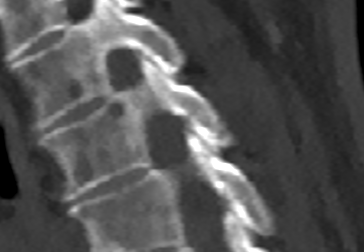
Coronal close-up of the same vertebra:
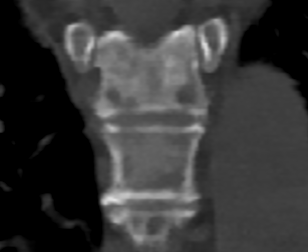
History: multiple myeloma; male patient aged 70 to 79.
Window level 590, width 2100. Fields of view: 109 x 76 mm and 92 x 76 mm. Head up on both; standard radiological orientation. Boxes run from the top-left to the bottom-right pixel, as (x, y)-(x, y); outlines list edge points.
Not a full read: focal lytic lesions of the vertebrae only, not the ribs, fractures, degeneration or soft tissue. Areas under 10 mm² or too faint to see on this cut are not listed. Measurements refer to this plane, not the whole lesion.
Spine CT, one level in sagittal and coronal reformats, 40 keV virtual monoenergetic image; unenhanced low-dose dual-energy scan.
Thoracic spine.
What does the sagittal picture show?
[{"label": "focal osteolytic lesion", "size": "partly shown", "location": "(9, 0)-(27, 12)"},
{"label": "focal osteolytic lesion", "size": "5 x 3 mm", "location": "(28, 64)-(40, 78)"},
{"label": "focal osteolytic lesion", "size": "6 x 3 mm", "location": "(69, 80)-(80, 98)"},
{"label": "focal osteolytic lesion", "size": "10 x 6 mm", "location": "(74, 152)-(92, 183)"},
{"label": "focal osteolytic lesion", "size": "5 x 4 mm", "location": "(108, 103)-(121, 118)"}]
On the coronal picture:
[{"label": "focal osteolytic lesion", "size": "6 x 4 mm", "location": "(176, 88)-(194, 104)"},
{"label": "focal osteolytic lesion", "size": "16 x 8 mm", "location": "outline (177, 157) (187, 160) (180, 188) (142, 187) (149, 176) (172, 172) (177, 164)"},
{"label": "focal osteolytic lesion", "size": "6 x 4 mm", "location": "(146, 217)-(159, 234)"}]
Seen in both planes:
Sagittal (69, 80)-(80, 98) matches coronal (176, 88)-(194, 104); AP 3 mm, transverse 6 mm, craniocaudal 6 mm.
The lesion at (74, 152)-(92, 183) (sagittal) is the one at (142, 157)-(187, 189) (coronal): 6 mm front to back, 14 mm side to side, 10 mm tall.